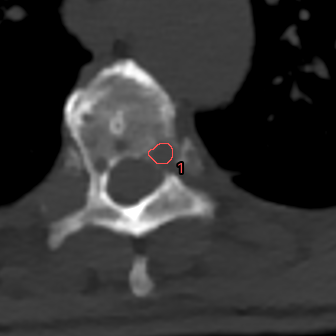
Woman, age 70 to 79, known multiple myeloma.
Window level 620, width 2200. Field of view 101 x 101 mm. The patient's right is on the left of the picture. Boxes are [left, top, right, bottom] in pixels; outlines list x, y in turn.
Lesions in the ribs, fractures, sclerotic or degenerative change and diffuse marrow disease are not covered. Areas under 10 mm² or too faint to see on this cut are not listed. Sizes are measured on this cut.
Transverse CT image centered on the spine, virtual monoenergetic reconstruction at 40 keV; unenhanced low-dose dual-energy scan.
The slice lies in the thoracic spine.
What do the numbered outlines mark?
1. Focal osteolytic lesion, 7 x 6 mm, at [149, 144, 171, 162].